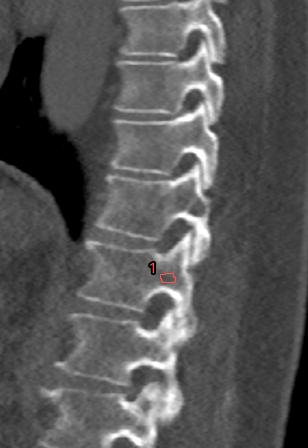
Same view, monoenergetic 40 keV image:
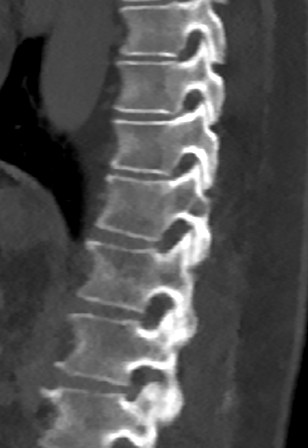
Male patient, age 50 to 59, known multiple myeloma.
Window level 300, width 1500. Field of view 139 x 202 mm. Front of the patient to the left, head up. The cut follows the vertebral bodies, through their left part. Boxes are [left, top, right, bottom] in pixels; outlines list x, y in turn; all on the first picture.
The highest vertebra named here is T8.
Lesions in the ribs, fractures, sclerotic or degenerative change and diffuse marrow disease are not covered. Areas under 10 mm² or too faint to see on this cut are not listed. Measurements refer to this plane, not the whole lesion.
First image: sagittal CT reformat of the spine, conventional image; low-dose technique without contrast.
Vertebrae in view: T8 to L2.
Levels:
T8: [119, 0, 226, 62]
T9: [115, 41, 224, 123]
T10: [110, 103, 218, 188]
T11: [95, 165, 209, 261]
T12: [78, 232, 196, 343]
L1: [56, 310, 183, 422]
L2: [39, 383, 159, 447]
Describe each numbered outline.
1. Osteolytic lesion, 6 x 3 mm, at [161, 274, 174, 281].